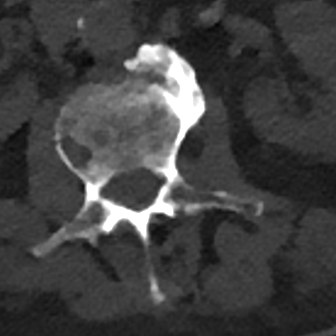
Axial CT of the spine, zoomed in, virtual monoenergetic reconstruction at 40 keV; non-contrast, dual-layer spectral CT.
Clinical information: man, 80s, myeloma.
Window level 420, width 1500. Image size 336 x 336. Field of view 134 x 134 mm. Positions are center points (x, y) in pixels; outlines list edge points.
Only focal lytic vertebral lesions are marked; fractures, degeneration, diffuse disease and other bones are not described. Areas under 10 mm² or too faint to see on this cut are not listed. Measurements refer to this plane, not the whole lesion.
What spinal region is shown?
The slice lies in the lumbar spine.
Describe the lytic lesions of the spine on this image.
- Focal lytic lesion, 14 x 10 mm, at center (75, 150).